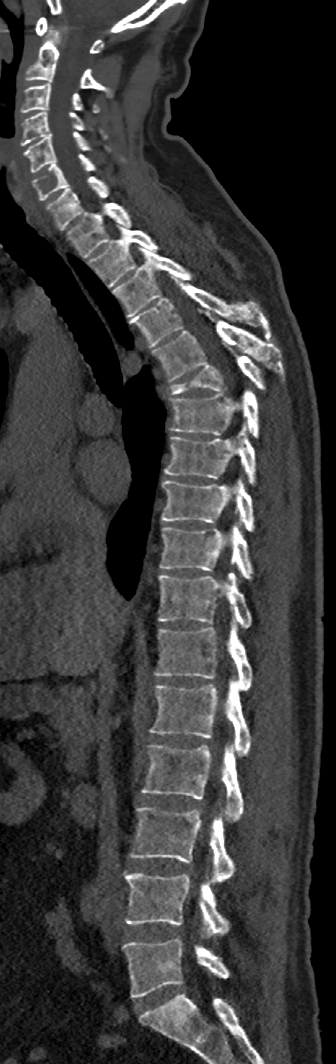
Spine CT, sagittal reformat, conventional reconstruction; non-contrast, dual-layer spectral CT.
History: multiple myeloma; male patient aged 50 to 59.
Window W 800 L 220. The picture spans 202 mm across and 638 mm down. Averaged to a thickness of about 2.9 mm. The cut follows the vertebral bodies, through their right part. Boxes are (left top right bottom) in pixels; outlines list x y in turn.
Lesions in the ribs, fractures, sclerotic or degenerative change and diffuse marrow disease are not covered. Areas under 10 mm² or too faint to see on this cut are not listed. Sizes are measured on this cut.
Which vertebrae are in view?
Levels shown: C1 to L5.
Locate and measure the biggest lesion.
Osteolytic lesion, 14 x 10 mm, at (38 172 57 193).
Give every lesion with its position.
Osteolytic lesion, 6 x 3 mm, at (27 71 35 77).
Osteolytic lesion, 5 x 3 mm, seen as 2 separate areas, of which the first was measured, (43 50 47 57) and (43 60 48 65).
Osteolytic lesion, 7 x 4 mm, at (27 131 38 138).
Osteolytic lesion, 14 x 10 mm, at (38 172 57 193).
Osteolytic lesion, 7 x 5 mm, at (126 284 134 293).
Osteolytic lesion, 5 x 3 mm, at (139 271 146 276).
Osteolytic lesion, 6 x 5 mm, at (182 355 190 362).
Osteolytic lesion, 5 x 4 mm, at (178 403 184 411).
Osteolytic lesion, 8 x 6 mm, at (207 445 216 458).
Osteolytic lesion, 7 x 5 mm, at (185 488 192 497).
Osteolytic lesion, 7 x 4 mm, at (204 530 214 536).
Osteolytic lesion, 9 x 5 mm, at (165 594 173 607).
Osteolytic lesion, 8 x 3 mm, at (201 644 206 656).
Osteolytic lesion, 6 x 4 mm, at (163 721 169 730).
Osteolytic lesion, 13 x 8 mm, at (167 755 180 774).
Osteolytic lesion, 5 x 4 mm, at (147 813 153 819).
Osteolytic lesion, 6 x 3 mm, at (183 819 188 826).